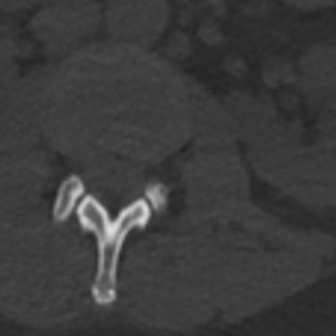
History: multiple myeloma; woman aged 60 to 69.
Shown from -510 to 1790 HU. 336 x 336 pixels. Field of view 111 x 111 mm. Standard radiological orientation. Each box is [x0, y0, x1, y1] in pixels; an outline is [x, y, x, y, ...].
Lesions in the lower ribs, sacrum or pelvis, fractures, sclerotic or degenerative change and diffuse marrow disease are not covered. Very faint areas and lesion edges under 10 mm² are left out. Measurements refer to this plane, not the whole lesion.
Transverse CT image centered on the spine, conventional reconstruction; unenhanced low-dose dual-energy scan.
The slice lies in the lumbar spine.
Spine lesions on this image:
No lytic lesion was outlined on this cut.